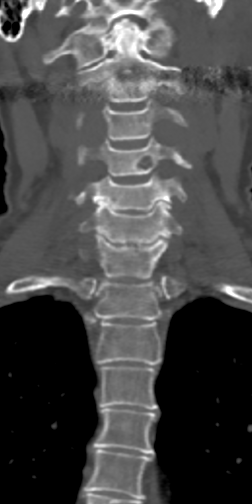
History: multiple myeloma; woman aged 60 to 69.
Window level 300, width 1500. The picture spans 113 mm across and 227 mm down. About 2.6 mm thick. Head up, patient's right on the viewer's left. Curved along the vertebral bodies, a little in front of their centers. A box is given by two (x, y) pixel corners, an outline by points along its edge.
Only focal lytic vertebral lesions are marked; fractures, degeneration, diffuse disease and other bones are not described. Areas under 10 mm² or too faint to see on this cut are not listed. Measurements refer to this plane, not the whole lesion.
Coronal CT reformat of the spine, conventional reconstruction; unenhanced low-dose dual-energy scan.
Levels shown: C1 to T6.
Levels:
C1: (42, 20)-(173, 66)
C2: (78, 25)-(182, 102)
C3: (79, 101)-(184, 140)
C4: (78, 139)-(190, 175)
C5: (74, 176)-(186, 210)
C6: (79, 202)-(182, 243)
C7: (96, 235)-(167, 278)
T1: (94, 283)-(161, 319)
T2: (94, 323)-(161, 364)
T3: (100, 366)-(155, 408)
T4: (94, 409)-(154, 452)
T5: (86, 450)-(149, 498)
T6: (86, 494)-(140, 503)
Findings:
- Focal lytic lesion, 6 x 4 mm, at (139, 156)-(149, 167).